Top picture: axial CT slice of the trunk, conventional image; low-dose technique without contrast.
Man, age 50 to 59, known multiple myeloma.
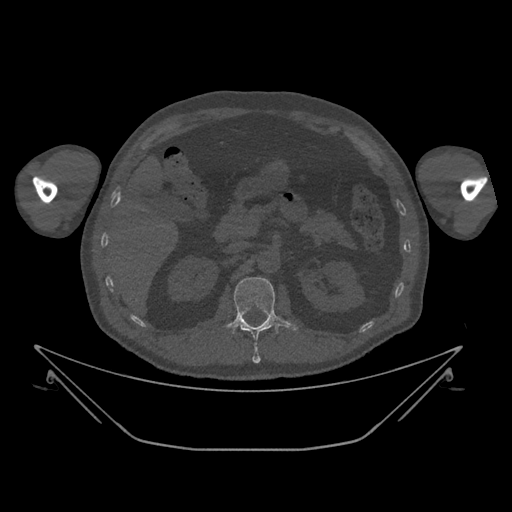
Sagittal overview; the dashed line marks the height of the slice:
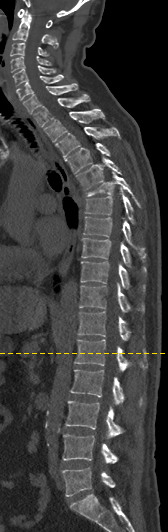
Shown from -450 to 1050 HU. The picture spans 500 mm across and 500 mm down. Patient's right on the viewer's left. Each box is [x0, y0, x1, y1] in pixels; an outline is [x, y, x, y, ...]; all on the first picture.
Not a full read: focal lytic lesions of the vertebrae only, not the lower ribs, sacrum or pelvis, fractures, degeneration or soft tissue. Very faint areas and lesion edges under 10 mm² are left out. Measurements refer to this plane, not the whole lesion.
Level: L1.
Vertebra: [226, 277, 297, 362].
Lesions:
No lytic lesion was outlined on this cut.